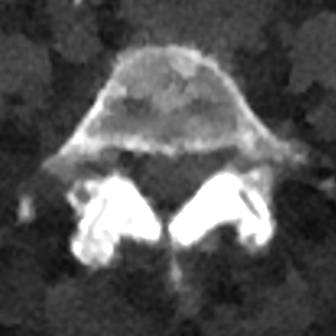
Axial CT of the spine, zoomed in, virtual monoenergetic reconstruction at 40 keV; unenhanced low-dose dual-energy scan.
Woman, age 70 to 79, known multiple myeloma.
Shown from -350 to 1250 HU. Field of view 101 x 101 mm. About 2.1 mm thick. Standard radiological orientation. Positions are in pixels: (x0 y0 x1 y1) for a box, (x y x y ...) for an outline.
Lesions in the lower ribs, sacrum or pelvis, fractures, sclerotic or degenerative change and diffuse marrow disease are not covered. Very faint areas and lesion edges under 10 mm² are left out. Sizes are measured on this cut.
Region: lumbar spine.
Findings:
Focal osteolytic lesion, 8 mm, at (123 96 148 116).
Focal osteolytic lesion, 9 mm, at (188 99 218 114).